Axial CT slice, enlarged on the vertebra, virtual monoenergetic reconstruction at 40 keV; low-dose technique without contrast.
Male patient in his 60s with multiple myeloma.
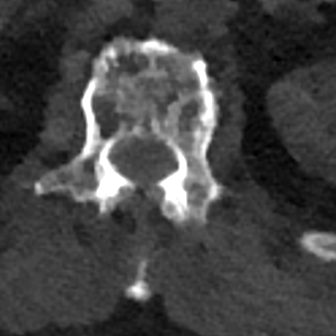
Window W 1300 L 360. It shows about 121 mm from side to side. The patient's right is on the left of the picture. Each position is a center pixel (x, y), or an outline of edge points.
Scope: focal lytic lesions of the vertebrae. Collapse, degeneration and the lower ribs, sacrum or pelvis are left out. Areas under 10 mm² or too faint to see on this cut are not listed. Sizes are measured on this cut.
The slice lies in the thoracic and lumbar spine.
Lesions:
| Finding | Size | Location |
|---|---|---|
| focal lytic lesion | 6 x 4 mm | center (89, 166) |
| focal lytic lesion | 18 x 13 mm | outline (94, 95) (109, 99) (115, 103) (117, 112) (130, 115) (133, 118) (131, 127) (129, 128) (127, 122) (123, 120) (111, 136) (103, 138) (100, 135) (100, 125) (92, 111) (92, 97) |
| focal lytic lesion | 16 x 8 mm | center (128, 64) |
| focal lytic lesion | 20 x 15 mm | seen as 2 separate areas, of which the first was measured, outline (159, 58) (167, 58) (172, 62) (172, 72) (180, 83) (190, 78) (197, 82) (197, 88) (189, 93) (178, 90) (176, 92) (177, 98) (167, 105) (167, 110) (164, 113) (157, 108) (157, 101) (161, 101) (173, 89) (173, 86) (165, 68) (157, 67) and center (189, 115) |